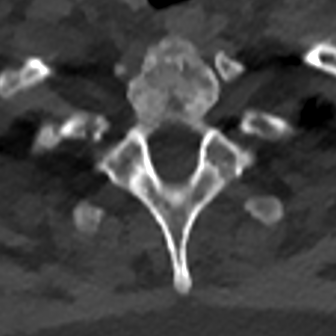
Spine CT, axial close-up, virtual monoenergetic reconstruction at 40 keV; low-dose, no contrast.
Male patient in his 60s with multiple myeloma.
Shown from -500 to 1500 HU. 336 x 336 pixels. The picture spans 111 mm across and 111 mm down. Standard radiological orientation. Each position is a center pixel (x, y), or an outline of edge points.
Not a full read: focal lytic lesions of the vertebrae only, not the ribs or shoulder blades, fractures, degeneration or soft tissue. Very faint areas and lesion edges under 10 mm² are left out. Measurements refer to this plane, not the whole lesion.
The slice lies in the thoracic spine.
Lesions:
- 11 mm focal lytic lesion, at center (194, 73).